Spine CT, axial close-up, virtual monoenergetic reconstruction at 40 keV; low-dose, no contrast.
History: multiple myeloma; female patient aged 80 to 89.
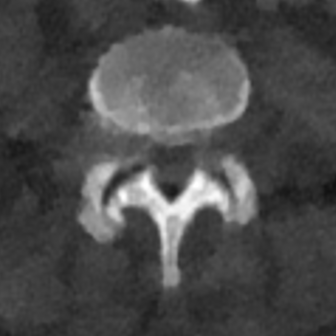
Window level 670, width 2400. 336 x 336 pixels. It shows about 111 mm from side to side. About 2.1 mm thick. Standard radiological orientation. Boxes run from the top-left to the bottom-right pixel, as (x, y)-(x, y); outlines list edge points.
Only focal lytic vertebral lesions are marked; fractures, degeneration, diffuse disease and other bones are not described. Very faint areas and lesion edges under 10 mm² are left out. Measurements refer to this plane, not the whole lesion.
Region: lumbar spine.
Spine lesions on this image:
No focal lytic lesion is marked on this image.